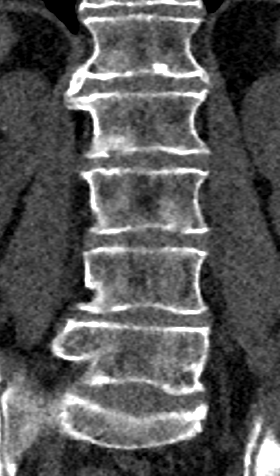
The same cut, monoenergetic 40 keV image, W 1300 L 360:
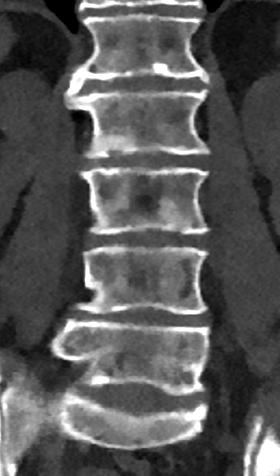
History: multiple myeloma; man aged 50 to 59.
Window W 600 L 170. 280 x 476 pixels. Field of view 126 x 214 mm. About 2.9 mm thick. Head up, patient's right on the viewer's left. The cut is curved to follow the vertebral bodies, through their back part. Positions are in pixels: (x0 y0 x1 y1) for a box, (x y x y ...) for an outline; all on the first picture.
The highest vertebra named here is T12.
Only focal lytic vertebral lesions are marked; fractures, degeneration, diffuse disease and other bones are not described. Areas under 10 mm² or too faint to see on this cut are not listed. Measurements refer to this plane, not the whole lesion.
Top picture: spine CT, coronal reformat, standard (polyenergetic) image; low-dose technique without contrast.
Levels shown: T12 to L5.
Lesions:
- Lytic lesion, 0.8 x 0.5 cm, at (158 38 175 50).
- Lytic lesion, 0.9 x 0.6 cm, at (136 192 151 210).
- Lytic lesion, 0.9 x 0.7 cm, at (129 272 145 288).
- Lytic lesion, 1.7 x 0.6 cm, at (179 260 192 297).
- Lytic lesion, 0.8 x 0.3 cm, at (116 353 123 370).